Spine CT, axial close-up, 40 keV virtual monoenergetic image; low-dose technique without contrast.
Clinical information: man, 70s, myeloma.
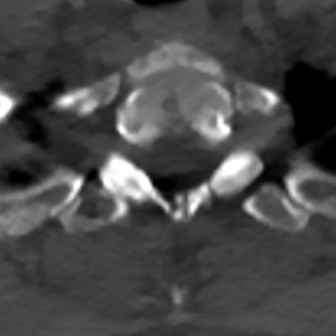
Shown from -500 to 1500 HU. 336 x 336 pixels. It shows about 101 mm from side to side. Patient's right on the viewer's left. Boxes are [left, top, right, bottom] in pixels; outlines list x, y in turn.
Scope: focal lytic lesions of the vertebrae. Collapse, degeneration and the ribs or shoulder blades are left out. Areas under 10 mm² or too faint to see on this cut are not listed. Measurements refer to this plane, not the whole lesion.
The slice lies in the cervical and thoracic spine.
Levels in the slice: C7, T1 and T2.
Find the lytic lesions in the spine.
Focal osteolytic lesion, 5 x 4 mm, at [162, 98, 177, 112].